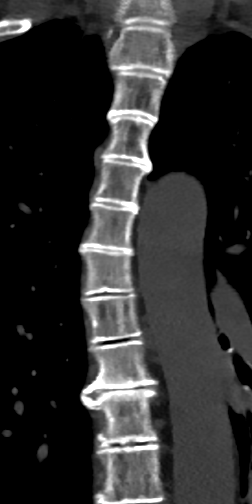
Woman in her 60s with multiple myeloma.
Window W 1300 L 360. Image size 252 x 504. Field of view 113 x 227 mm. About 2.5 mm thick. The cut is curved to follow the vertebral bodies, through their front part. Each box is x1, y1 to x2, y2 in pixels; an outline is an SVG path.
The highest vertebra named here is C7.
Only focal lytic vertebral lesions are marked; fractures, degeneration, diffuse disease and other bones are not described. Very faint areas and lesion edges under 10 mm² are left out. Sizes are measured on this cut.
Coronal CT reformat of the spine, 40 keV virtual monoenergetic image; low-dose technique without contrast.
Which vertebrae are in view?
The image shows C7 to T10.
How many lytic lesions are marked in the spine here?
Six focal osteolytic lesions.
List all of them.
- 11 x 4 mm focal osteolytic lesion, at x1=157 y1=39 x2=165 y2=62.
- 14 x 8 mm focal osteolytic lesion, outline M144 80H146L147 91L150 94L147 107H130L134 104L138 93L137 85Z.
- 12 x 6 mm focal osteolytic lesion, at x1=125 y1=125 x2=139 y2=151.
- 13 x 6 mm focal osteolytic lesion, at x1=109 y1=168 x2=121 y2=195.
- 7 x 3 mm focal osteolytic lesion, at x1=100 y1=305 x2=106 y2=319.
- 8 x 3 mm focal osteolytic lesion, at x1=118 y1=464 x2=126 y2=481.